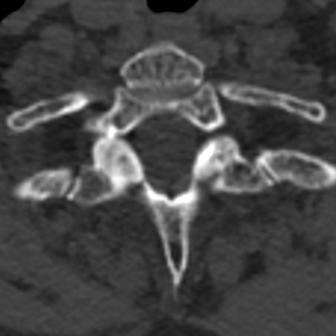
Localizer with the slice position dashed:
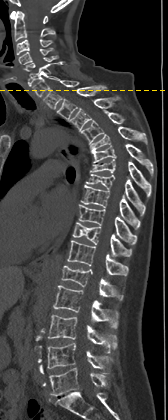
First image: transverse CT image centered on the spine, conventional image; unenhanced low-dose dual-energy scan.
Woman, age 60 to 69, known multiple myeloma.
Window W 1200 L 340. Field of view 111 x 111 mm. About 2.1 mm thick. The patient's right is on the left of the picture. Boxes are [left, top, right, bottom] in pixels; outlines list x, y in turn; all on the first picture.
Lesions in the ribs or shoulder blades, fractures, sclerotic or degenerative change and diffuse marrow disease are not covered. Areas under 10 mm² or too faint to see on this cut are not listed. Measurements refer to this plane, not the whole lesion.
The slice cuts parts of C7, T1 and T2.
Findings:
Osteolytic lesion, 8 x 3 mm, at [165, 56, 178, 78].
In all, one osteolytic lesion on this image.